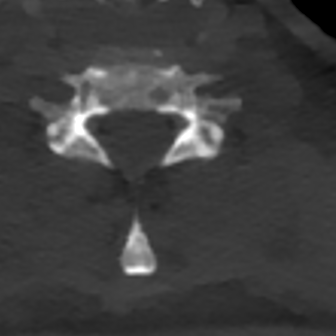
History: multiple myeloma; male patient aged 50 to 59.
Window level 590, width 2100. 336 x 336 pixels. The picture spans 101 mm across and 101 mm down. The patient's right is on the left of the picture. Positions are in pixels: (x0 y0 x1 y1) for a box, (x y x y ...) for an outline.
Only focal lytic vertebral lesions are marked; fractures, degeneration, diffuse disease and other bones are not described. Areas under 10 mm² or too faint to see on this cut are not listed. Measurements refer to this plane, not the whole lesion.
Axial CT slice, enlarged on the vertebra, 40 keV virtual monoenergetic image; non-contrast, dual-layer spectral CT.
Cervical spine.
Vertebra: (32 65 240 165).
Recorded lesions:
Focal lytic lesion, 7 x 3 mm, at (80 81 90 104). Focal lytic lesion, 6 x 5 mm, at (150 87 170 104).
Total: two focal lytic lesions.